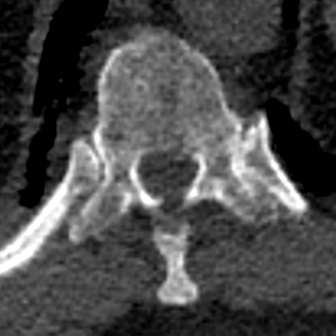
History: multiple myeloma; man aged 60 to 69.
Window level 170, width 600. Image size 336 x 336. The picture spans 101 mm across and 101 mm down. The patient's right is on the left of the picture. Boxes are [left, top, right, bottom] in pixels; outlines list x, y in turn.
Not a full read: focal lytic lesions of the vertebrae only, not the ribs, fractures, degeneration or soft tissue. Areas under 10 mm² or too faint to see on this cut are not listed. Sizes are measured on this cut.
Axial CT slice, enlarged on the vertebra, monoenergetic 80 keV image; low-dose technique without contrast.
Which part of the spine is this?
Thoracic spine.
Vertebra: [69, 33, 277, 241].
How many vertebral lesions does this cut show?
One osteolytic lesion.
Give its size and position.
- 9 by 7 mm osteolytic lesion, at [157, 82, 179, 104].